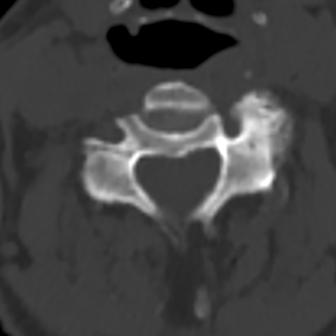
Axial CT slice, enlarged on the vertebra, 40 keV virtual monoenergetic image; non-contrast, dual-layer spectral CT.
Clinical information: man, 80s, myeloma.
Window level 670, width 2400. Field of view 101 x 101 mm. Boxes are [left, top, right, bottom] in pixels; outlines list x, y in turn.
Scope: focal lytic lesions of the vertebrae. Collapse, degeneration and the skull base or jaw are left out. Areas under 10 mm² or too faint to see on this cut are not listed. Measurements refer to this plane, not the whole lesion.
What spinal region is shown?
The slice lies in the cervical spine.
The vertebra's cross-section is at [81, 109, 291, 228].
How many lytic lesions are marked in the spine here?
No lytic lesion was outlined on this cut.